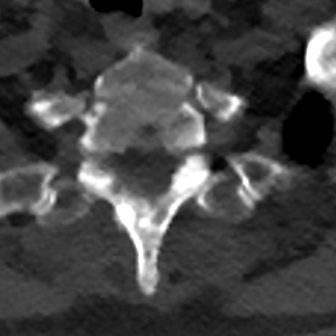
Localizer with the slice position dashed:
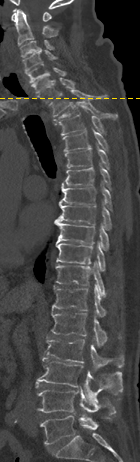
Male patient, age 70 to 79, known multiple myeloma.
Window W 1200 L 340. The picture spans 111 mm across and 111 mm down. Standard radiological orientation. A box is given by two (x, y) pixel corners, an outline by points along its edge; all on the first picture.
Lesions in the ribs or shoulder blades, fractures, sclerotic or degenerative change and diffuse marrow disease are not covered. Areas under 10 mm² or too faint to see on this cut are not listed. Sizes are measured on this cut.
First image: axial CT slice, enlarged on the vertebra, virtual monoenergetic reconstruction at 40 keV; low-dose, no contrast.
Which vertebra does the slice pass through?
Levels in the slice: C7, T1 and T2.
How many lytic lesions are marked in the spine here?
No lytic lesion is recorded on this cut.